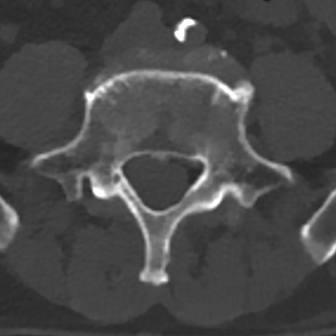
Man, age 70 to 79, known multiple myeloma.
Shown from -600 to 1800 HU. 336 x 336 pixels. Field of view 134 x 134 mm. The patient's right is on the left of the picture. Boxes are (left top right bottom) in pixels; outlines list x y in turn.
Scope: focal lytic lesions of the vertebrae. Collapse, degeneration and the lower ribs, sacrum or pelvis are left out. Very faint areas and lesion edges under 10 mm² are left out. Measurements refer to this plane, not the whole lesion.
Axial CT slice, enlarged on the vertebra, monoenergetic 40 keV image; low-dose, no contrast.
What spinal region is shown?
Lumbar spine.
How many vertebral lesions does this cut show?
No focal lytic lesion is marked on this image.